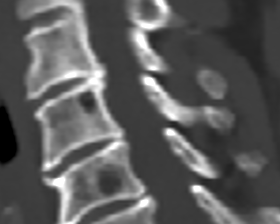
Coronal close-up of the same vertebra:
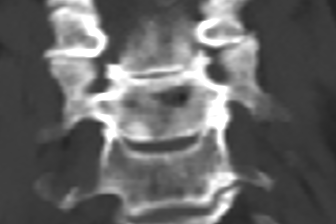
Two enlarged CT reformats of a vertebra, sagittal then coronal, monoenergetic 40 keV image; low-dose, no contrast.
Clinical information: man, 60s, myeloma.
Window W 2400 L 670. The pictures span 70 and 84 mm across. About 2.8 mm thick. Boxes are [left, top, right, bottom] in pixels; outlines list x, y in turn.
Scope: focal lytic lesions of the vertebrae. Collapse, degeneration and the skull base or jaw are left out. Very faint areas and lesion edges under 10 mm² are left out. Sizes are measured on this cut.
Region: cervical spine.
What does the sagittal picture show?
Lytic lesion, 5 x 4 mm, at [80, 92, 94, 112]. Lytic lesion, 7 x 6 mm, outline [101, 169, 116, 172, 120, 179, 120, 186, 109, 196, 99, 190].
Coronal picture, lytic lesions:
10 x 5 mm lytic lesion, outline [184, 84, 192, 87, 182, 106, 165, 106, 154, 96].
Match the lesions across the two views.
Sagittal [80, 92, 94, 112] matches coronal [154, 84, 192, 107]; AP 4 mm, transverse 10 mm, craniocaudal 6 mm.